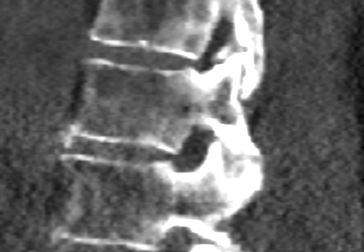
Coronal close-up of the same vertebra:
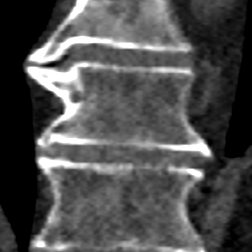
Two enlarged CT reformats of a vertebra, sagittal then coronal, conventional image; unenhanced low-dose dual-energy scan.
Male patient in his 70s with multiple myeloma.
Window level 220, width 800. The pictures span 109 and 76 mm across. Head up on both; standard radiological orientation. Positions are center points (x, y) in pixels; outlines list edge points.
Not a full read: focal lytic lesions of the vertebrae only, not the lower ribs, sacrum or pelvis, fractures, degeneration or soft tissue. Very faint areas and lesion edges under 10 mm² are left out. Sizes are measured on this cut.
The pictures show the thoracic spine.
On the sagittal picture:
Lytic lesion, partly shown, at center (154, 16); about 10 HU inside. Lytic lesion, 9 x 7 mm, at center (105, 82); about 30 HU inside.
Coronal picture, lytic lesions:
Lytic lesion, 18 x 9 mm, in 2 parts (size of the first), outline (166, 78) (183, 81) (173, 105) (165, 104) (152, 114) (143, 114) (140, 113) (140, 109) (135, 111) (130, 107) (139, 106) (138, 101) (149, 91) (157, 90) (159, 80) and center (129, 82); about 30 HU inside.